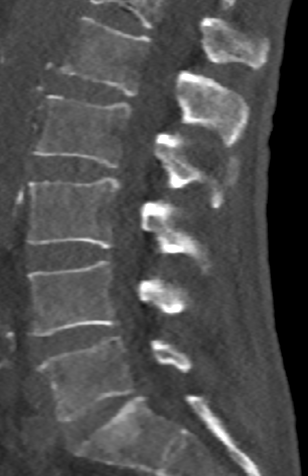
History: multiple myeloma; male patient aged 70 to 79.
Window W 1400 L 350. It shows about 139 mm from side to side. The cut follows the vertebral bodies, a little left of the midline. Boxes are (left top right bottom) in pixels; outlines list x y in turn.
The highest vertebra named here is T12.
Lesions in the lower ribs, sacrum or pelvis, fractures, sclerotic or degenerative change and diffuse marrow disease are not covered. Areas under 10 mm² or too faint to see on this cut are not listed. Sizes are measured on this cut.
Sagittal CT reformat of the spine, standard (polyenergetic) image; unenhanced low-dose dual-energy scan.
Levels shown: T12 to L5.
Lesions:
Osteolytic lesion, 5 x 4 mm, at (101 49 109 58).
Total: one osteolytic lesion.